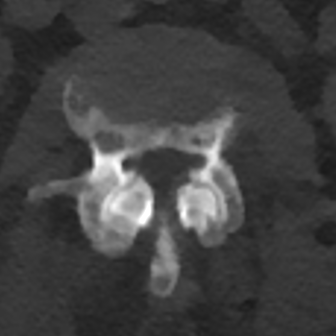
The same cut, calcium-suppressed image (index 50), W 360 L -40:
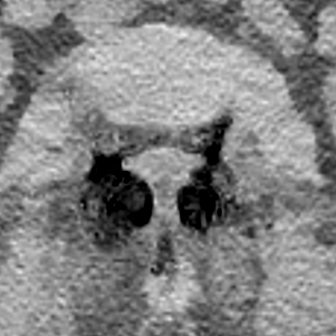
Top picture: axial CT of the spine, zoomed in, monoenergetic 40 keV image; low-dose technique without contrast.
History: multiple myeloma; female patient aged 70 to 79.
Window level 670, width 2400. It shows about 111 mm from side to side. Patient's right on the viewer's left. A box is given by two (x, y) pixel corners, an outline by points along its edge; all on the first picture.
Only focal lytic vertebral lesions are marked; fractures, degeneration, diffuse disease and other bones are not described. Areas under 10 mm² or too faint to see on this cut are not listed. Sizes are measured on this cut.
Region: lumbar spine.
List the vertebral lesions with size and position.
No lytic lesion is recorded on this cut.